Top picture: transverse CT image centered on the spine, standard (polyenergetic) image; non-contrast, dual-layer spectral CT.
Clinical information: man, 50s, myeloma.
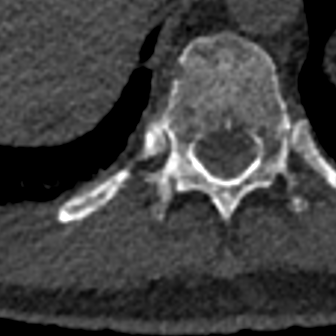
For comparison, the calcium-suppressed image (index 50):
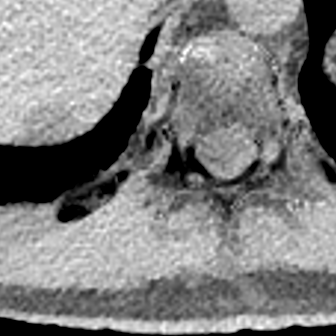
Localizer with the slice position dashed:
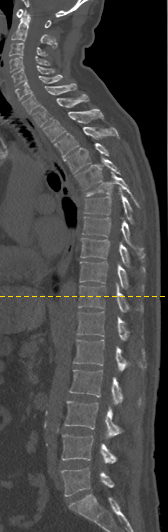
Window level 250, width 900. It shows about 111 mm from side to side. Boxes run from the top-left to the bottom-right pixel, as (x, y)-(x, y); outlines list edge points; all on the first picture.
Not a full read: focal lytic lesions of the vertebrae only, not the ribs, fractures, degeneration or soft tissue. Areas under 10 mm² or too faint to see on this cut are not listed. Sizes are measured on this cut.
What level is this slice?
This is T11.
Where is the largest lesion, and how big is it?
18 x 8 mm lytic lesion, outline (217, 40) (238, 40) (247, 50) (244, 61) (238, 65) (234, 64) (232, 48) (217, 48) (215, 50) (217, 62) (211, 62) (203, 56) (193, 56) (193, 49) (211, 48).
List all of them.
- 5 x 3 mm lytic lesion, at (174, 64)-(182, 77).
- 6 x 4 mm lytic lesion, in 2 parts (size of the first), (181, 127)-(194, 142) and (180, 105)-(194, 116).
- 18 x 8 mm lytic lesion, outline (217, 40) (238, 40) (247, 50) (244, 61) (238, 65) (234, 64) (232, 48) (217, 48) (215, 50) (217, 62) (211, 62) (203, 56) (193, 56) (193, 49) (211, 48).
- 10 x 6 mm lytic lesion, outline (261, 129) (264, 129) (280, 145) (277, 153) (267, 160) (263, 158) (266, 153) (266, 144) (260, 134).